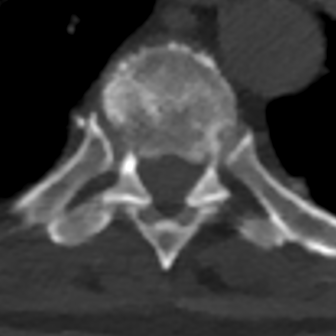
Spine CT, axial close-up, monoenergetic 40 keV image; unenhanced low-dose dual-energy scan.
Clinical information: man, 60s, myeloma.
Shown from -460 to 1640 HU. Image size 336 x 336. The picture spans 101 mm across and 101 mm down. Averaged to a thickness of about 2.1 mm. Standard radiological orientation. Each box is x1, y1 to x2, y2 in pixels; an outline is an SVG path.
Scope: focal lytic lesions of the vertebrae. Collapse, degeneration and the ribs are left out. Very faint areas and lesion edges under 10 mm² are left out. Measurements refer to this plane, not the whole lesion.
Region: thoracic spine.
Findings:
No lytic lesion is recorded on this cut.